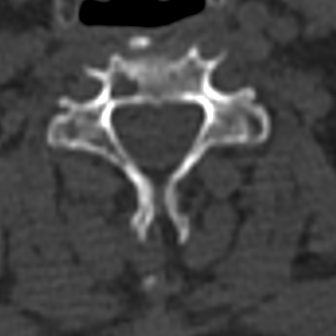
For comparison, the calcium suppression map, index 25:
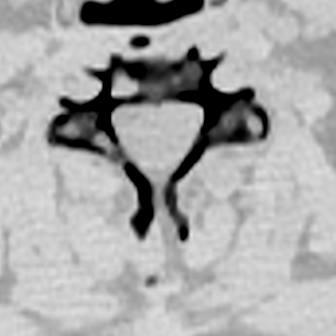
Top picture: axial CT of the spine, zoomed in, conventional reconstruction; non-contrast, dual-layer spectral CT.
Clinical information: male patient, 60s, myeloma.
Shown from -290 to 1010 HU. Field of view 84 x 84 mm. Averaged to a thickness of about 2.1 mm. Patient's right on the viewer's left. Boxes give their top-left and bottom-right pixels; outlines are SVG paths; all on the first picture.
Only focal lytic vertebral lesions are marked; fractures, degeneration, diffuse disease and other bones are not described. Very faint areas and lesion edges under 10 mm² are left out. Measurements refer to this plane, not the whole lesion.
Region: cervical spine.
Vertebra: x1=48 y1=49 x2=270 y2=238.
Lesions:
| Finding | Size | Location |
|---|---|---|
| focal lytic lesion | 8 mm | x1=111 y1=77 x2=137 y2=97 |